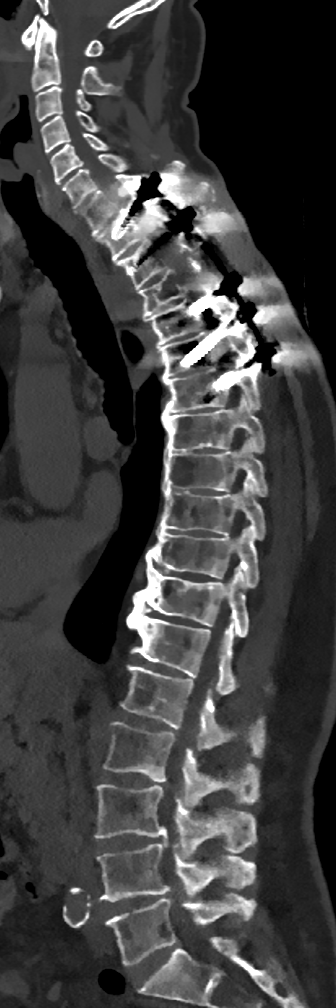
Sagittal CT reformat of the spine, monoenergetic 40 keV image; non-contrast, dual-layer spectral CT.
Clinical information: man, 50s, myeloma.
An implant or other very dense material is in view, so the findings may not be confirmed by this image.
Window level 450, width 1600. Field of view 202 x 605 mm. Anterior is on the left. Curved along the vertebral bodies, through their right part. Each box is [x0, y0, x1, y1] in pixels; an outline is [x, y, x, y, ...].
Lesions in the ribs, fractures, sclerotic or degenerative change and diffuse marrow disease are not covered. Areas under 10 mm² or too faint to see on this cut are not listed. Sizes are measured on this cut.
Levels shown: C1 to L5.
Lesions:
[{"label": "lytic lesion", "size": "5 mm", "location": "[39, 61, 45, 67]"},
{"label": "lytic lesion", "size": "7 mm", "location": "[86, 209, 93, 218]"},
{"label": "lytic lesion", "size": "8 mm", "location": "[117, 239, 125, 251]"},
{"label": "lytic lesion", "size": "6 mm", "location": "[135, 274, 141, 283]"},
{"label": "lytic lesion", "size": "14 mm", "location": "[162, 275, 177, 297]"},
{"label": "lytic lesion", "size": "16 mm", "location": "[175, 417, 192, 442]"},
{"label": "lytic lesion", "size": "20 mm", "location": "[199, 422, 227, 438]"},
{"label": "lytic lesion", "size": "18 mm", "location": "[172, 457, 197, 485]"},
{"label": "lytic lesion", "size": "14 mm", "location": "in 2 parts (size of the first), [170, 497, 187, 519] and [191, 506, 200, 524]"},
{"label": "lytic lesion", "size": "11 mm", "location": "[169, 540, 182, 558]"},
{"label": "lytic lesion", "size": "16 mm", "location": "[195, 541, 213, 567]"},
{"label": "lytic lesion", "size": "11 mm", "location": "[164, 580, 171, 597]"},
{"label": "lytic lesion", "size": "7 mm", "location": "[183, 638, 190, 647]"},
{"label": "lytic lesion", "size": "19 mm", "location": "[134, 674, 156, 705]"},
{"label": "lytic lesion", "size": "12 mm", "location": "[119, 923, 132, 938]"},
{"label": "lytic lesion", "size": "11 mm", "location": "[159, 922, 170, 939]"}]